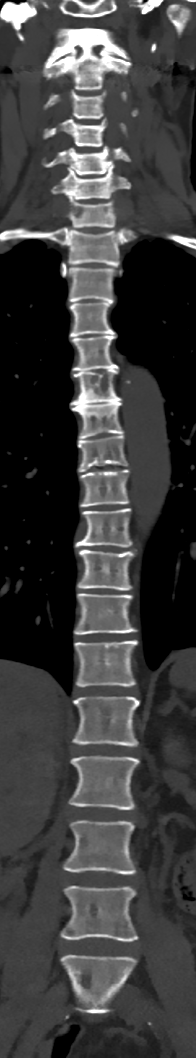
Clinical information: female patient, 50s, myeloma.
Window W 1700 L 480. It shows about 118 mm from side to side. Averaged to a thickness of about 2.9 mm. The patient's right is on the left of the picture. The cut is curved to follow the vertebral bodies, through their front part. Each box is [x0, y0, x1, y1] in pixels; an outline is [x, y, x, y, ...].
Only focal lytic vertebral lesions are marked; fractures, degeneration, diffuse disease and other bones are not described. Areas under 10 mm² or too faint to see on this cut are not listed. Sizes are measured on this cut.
Coronal reconstruction of a spine CT, monoenergetic 40 keV image; low-dose, no contrast.
The image shows C1 to L5.
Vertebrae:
C1: [45, 28, 128, 65]; C2: [43, 41, 130, 89]; C3: [45, 93, 125, 118]; C4: [43, 120, 104, 146]; C5: [43, 148, 129, 175]; C6: [51, 170, 130, 199]; C7: [70, 198, 114, 227]; T1: [68, 231, 119, 265]; T2: [69, 268, 113, 301]; T3: [71, 303, 113, 335]; T4: [73, 337, 117, 369]; T5: [73, 370, 119, 403]; T6: [73, 403, 122, 437]; T7: [79, 436, 127, 470]; T8: [81, 470, 128, 505]; T9: [77, 509, 131, 546]; T10: [78, 551, 133, 589]; T11: [74, 594, 134, 634]; T12: [74, 641, 136, 686]; L1: [73, 697, 139, 745]; L2: [69, 756, 139, 809]; L3: [64, 821, 135, 872]; L4: [61, 886, 138, 940]; L5: [61, 955, 135, 1012]
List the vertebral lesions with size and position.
| Finding | Size | Location |
|---|---|---|
| focal osteolytic lesion | 7 by 6 mm | [74, 207, 83, 216] |
| focal osteolytic lesion | 12 by 6 mm | in 2 parts (size of the first), [100, 373, 109, 392] and [90, 376, 97, 383] |
| focal osteolytic lesion | 5 by 4 mm | [90, 417, 96, 424] |
| focal osteolytic lesion | 6 by 3 mm | [102, 417, 107, 426] |
| focal osteolytic lesion | 5 by 3 mm | [92, 449, 96, 456] |
| focal osteolytic lesion | 9 by 4 mm | [100, 481, 106, 495] |
| focal osteolytic lesion | 10 by 5 mm | [102, 520, 109, 535] |
| focal osteolytic lesion | 8 by 4 mm | in 2 parts (size of the first), [94, 559, 100, 571] and [110, 567, 117, 576] |
| focal osteolytic lesion | 15 by 6 mm | [101, 708, 110, 732] |
| focal osteolytic lesion | 5 by 4 mm | [80, 838, 86, 844] |
| focal osteolytic lesion | 8 by 5 mm | [89, 904, 97, 915] |
| focal osteolytic lesion | 10 by 6 mm | [81, 974, 91, 989] |